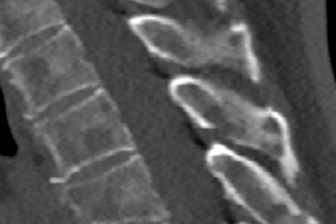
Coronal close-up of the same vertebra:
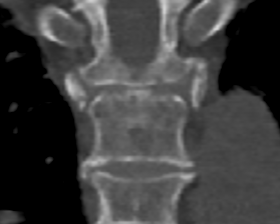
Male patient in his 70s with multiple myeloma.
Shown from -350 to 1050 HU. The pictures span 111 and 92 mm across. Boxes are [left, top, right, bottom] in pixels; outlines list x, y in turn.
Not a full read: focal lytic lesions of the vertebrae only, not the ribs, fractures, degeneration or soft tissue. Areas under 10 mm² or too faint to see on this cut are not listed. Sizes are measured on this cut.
Two enlarged CT reformats of a vertebra, sagittal then coronal, standard (polyenergetic) image; low-dose, no contrast.
The pictures show the thoracic spine.
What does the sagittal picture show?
Focal osteolytic lesion, 6 mm, at [6, 22, 18, 38]. Focal osteolytic lesion, 9 mm, outline [38, 57, 46, 62, 46, 73, 43, 81, 35, 84, 29, 78, 26, 65]. 9 mm focal osteolytic lesion, outline [63, 139, 73, 145, 79, 159, 77, 162, 69, 162, 65, 159, 59, 148, 59, 142]. 10 mm focal osteolytic lesion, outline [90, 128, 103, 128, 111, 131, 111, 143, 95, 151, 87, 148, 85, 134]. Focal osteolytic lesion, 5 mm, at [68, 189, 81, 202]. 8 mm focal osteolytic lesion, at [94, 201, 117, 218].
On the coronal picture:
9 mm focal osteolytic lesion, outline [137, 127, 148, 130, 153, 135, 146, 151, 139, 149, 130, 137, 129, 129].
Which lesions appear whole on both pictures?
The lesion at [85, 128, 111, 151] (sagittal) is the one at [129, 127, 153, 151] (coronal): 9 mm front to back, 8 mm side to side, 8 mm tall.